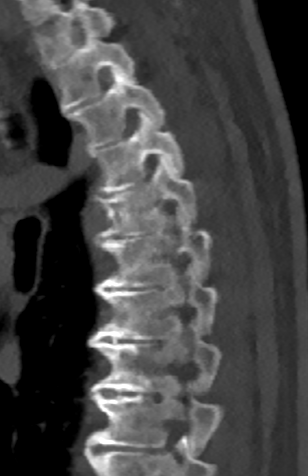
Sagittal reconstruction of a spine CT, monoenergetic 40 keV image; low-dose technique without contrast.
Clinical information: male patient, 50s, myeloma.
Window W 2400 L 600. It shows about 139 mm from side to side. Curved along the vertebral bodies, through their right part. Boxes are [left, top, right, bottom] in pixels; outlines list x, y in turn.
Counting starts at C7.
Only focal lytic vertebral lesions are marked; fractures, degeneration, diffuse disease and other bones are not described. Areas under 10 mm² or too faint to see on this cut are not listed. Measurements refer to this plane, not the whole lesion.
Levels shown: C7 to T10.
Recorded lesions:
Focal osteolytic lesion, 4 x 3 mm, at [44, 20, 53, 28]. Focal osteolytic lesion, 8 x 6 mm, at [78, 66, 92, 84].
Total: two focal osteolytic lesions. Largest: 8 x 6 mm.